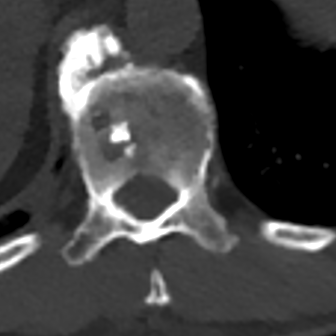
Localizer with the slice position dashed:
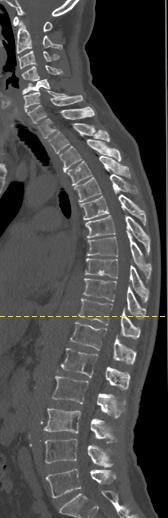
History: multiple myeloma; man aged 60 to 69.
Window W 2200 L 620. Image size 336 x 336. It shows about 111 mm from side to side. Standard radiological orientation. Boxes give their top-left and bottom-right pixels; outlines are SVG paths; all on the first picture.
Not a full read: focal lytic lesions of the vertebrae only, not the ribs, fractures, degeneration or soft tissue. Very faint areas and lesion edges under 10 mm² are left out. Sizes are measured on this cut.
First image: spine CT, axial close-up, 40 keV virtual monoenergetic image; low-dose, no contrast.
The slice cuts parts of T10 and T11.
Spine lesions on this image:
7 x 5 mm lytic lesion, at x1=92 y1=112 x2=108 y2=130. 7 x 6 mm lytic lesion, at x1=104 y1=143 x2=122 y2=160.
Summary: two lytic lesions.